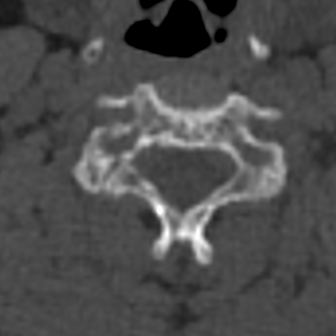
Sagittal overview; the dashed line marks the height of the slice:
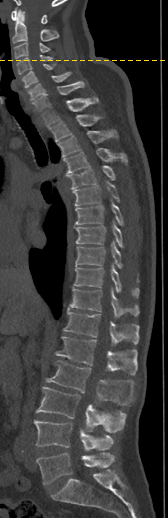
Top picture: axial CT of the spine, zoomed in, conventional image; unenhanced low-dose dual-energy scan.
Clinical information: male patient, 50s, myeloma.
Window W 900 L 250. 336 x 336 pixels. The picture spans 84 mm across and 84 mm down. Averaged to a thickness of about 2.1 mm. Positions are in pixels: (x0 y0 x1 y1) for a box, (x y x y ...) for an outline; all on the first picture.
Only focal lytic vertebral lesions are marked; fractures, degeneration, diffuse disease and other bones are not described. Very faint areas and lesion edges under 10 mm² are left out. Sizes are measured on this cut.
The slice passes through C4.
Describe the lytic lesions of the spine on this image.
[{"label": "focal osteolytic lesion", "size": "0.8 x 0.4 cm", "location": "(103 135 135 153)"},
{"label": "focal osteolytic lesion", "size": "0.8 x 0.5 cm", "location": "(239 143 266 165)"}]